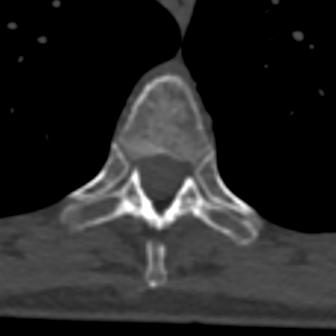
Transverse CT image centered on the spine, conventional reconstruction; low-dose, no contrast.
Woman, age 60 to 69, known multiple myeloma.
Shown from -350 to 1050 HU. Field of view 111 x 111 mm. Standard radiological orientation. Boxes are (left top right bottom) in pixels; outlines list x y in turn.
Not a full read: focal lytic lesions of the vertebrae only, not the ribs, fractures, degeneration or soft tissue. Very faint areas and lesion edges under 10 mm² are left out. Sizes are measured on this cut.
The slice lies in the thoracic spine.
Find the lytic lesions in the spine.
Lytic lesion, 18 by 7 mm, outline (165 85 175 91 182 91 186 97 186 102 195 115 195 125 191 131 179 127 179 124 187 119 185 105 177 99 172 99 164 91).